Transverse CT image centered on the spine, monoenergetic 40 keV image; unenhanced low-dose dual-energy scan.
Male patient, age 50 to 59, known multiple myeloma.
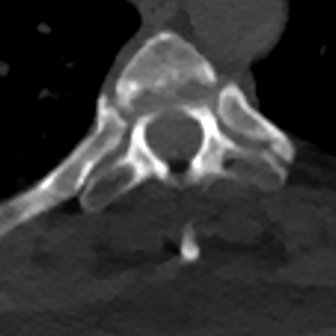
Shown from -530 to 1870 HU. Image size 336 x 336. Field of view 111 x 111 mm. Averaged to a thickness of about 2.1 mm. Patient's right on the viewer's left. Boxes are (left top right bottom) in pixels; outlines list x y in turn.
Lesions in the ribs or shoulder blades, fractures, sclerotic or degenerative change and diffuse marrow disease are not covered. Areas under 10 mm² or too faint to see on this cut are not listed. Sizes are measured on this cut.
The slice lies in the thoracic spine.
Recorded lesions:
6 x 4 mm osteolytic lesion, at (155 43 171 54).
Total: one osteolytic lesion.